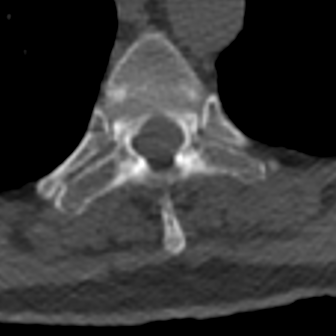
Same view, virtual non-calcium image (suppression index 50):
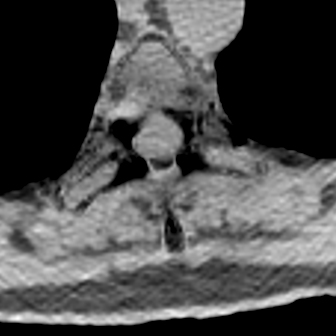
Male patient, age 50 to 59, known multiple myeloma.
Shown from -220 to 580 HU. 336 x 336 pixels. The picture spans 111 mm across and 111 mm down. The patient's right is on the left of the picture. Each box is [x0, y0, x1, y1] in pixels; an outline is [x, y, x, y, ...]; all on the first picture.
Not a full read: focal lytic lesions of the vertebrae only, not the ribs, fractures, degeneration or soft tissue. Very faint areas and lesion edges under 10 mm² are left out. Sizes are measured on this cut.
Top picture: axial CT slice, enlarged on the vertebra, virtual monoenergetic reconstruction at 120 keV; unenhanced low-dose dual-energy scan.
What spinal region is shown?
The slice lies in the thoracic spine.
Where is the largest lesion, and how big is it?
No focal lytic lesion is marked on this image.